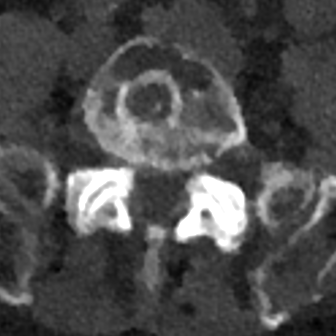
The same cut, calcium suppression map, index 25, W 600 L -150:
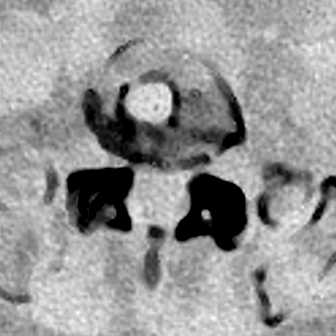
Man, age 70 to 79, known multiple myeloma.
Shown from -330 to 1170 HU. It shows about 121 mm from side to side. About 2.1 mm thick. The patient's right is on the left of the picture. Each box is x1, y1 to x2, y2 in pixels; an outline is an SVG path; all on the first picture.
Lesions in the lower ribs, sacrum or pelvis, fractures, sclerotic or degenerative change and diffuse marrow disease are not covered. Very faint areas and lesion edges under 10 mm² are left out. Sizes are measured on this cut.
First image: spine CT, axial close-up, 40 keV virtual monoenergetic image; non-contrast, dual-layer spectral CT.
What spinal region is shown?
Lumbar spine.
Level: L5.
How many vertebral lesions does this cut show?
One focal osteolytic lesion.
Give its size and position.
Focal osteolytic lesion, 36 mm, seen as 2 separate areas, of which the first was measured, outline M131 46L171 48L183 59L203 65L208 71L210 83L200 90H183L182 84L172 77L167 67L145 69L131 80L116 77L112 68L118 56Z and x1=104 y1=92 x2=116 y2=114.